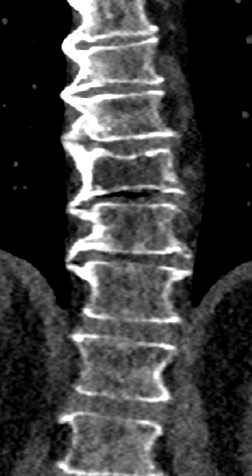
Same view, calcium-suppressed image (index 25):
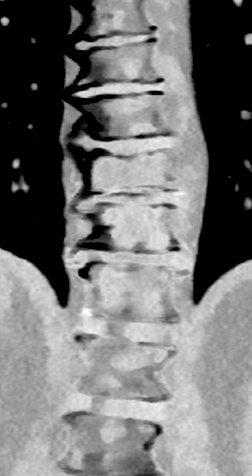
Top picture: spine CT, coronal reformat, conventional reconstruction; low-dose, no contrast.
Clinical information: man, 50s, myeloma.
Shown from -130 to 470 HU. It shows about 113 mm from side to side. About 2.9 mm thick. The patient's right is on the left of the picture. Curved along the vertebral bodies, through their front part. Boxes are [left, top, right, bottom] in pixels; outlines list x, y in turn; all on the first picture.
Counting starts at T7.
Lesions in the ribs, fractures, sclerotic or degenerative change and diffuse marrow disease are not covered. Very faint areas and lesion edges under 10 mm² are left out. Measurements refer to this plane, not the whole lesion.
Levels shown: T7 to L2.
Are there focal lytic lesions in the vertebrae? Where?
| Label | Size on this cut | Position |
|---|---|---|
| focal osteolytic lesion | 12 x 6 mm | [109, 2, 123, 28] |
| focal osteolytic lesion | 9 x 6 mm | [124, 64, 140, 79] |
| focal osteolytic lesion | 16 x 7 mm | outline [127, 98, 139, 102, 145, 99, 147, 100, 147, 104, 133, 111, 124, 112, 115, 109, 111, 103, 119, 99] |
| focal osteolytic lesion | 10 x 5 mm | [131, 123, 153, 133] |
| focal osteolytic lesion | 34 x 14 mm | outline [157, 156, 162, 156, 159, 160, 166, 165, 160, 168, 162, 174, 157, 184, 115, 185, 103, 188, 94, 182, 95, 165, 103, 159, 113, 158, 134, 164, 136, 158] |
| focal osteolytic lesion | 15 x 5 mm | [143, 208, 158, 238] |
| focal osteolytic lesion | 18 x 13 mm | outline [105, 269, 110, 269, 111, 273, 114, 275, 127, 274, 131, 284, 129, 289, 121, 287, 121, 290, 117, 294, 120, 298, 119, 300, 108, 306, 104, 305, 105, 296, 103, 293] |
| focal osteolytic lesion | 6 x 3 mm | [107, 379, 119, 387] |
| focal osteolytic lesion | 27 x 9 mm | outline [139, 347, 165, 350, 167, 353, 160, 361, 149, 359, 142, 366, 133, 367, 130, 370, 117, 369, 109, 362, 110, 359, 118, 355, 128, 355, 131, 352, 131, 349] |
| focal osteolytic lesion | 9 x 6 mm | [70, 448, 82, 468] |
| focal osteolytic lesion | 12 x 10 mm | outline [108, 420, 115, 423, 116, 429, 122, 427, 127, 433, 111, 442, 105, 442, 101, 429] |